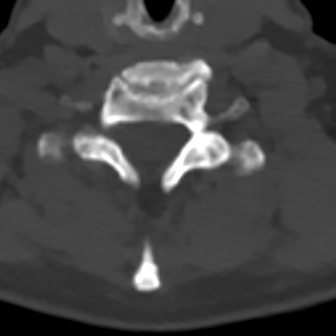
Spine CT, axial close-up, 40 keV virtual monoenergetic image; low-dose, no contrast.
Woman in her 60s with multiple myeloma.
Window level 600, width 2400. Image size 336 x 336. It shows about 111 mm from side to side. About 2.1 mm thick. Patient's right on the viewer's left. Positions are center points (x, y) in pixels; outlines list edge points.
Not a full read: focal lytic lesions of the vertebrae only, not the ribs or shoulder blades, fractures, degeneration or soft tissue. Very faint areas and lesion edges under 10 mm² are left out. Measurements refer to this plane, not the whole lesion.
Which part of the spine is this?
The slice lies in the cervical and thoracic spine.
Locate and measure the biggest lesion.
No lytic lesion is recorded on this cut.